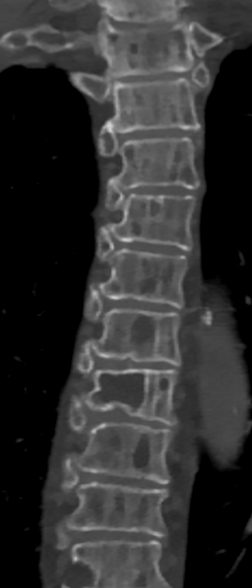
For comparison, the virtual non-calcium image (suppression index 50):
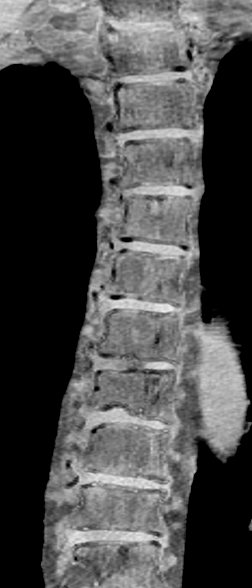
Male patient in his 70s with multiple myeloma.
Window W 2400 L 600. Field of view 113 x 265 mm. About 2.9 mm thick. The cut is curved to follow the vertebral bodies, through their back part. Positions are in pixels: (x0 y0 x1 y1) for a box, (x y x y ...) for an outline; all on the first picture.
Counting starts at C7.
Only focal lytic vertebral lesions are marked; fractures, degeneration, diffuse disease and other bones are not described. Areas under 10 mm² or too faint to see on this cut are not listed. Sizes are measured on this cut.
Top picture: spine CT, coronal reformat, virtual monoenergetic reconstruction at 40 keV; unenhanced low-dose dual-energy scan.
Vertebrae in view: C7 to T10.
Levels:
C7: (49 0 189 22)
T1: (101 20 193 76)
T2: (109 78 199 132)
T3: (118 138 199 188)
T4: (112 194 195 249)
T5: (101 250 186 305)
T6: (94 309 180 363)
T7: (85 370 176 424)
T8: (79 423 171 483)
T9: (68 482 167 536)
T10: (62 541 170 587)
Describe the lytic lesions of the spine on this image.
Osteolytic lesion, 5 mm, at (130 44 137 53). Osteolytic lesion, 14 mm, at (173 30 186 59). Osteolytic lesion, 6 mm, at (183 110 191 122). Osteolytic lesion, 11 mm, at (125 148 139 169). Osteolytic lesion, 9 mm, seen as 3 separate areas, of which the first was measured, (181 165 193 183), (174 149 182 162) and (170 167 176 179). Osteolytic lesion, 6 mm, seen as 2 separate areas, of which the first was measured, (132 222 141 234) and (151 202 158 213). 6 mm osteolytic lesion, at (175 230 186 240). Osteolytic lesion, 19 mm, outline (169 263 173 265 171 279 165 284 159 279 152 292 143 293 141 290 143 281 155 274 162 275). 14 mm osteolytic lesion, seen as 2 separate areas, of which the first was measured, (131 315 154 345) and (168 339 173 352). 27 mm osteolytic lesion, seen as 2 separate areas, of which the first was measured, outline (102 374 114 376 142 374 145 385 143 389 152 392 152 399 145 400 133 410 129 404 117 400 95 402 92 397 101 389 99 378) and (157 378 167 389). Osteolytic lesion, 6 mm, at (109 435 119 445). Osteolytic lesion, 15 mm, at (131 435 150 468). 11 mm osteolytic lesion, at (90 496 102 519). Osteolytic lesion, 10 mm, at (136 497 147 518). Osteolytic lesion, partly visible, at (66 564 93 587). Partly visible osteolytic lesion, seen as 2 separate areas, (135 572 145 587) and (140 549 150 565).
Summary: 16 osteolytic lesions.